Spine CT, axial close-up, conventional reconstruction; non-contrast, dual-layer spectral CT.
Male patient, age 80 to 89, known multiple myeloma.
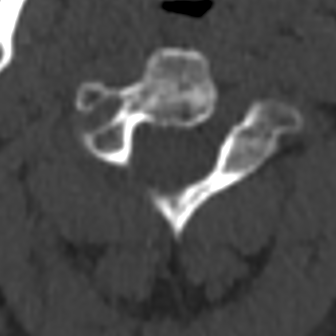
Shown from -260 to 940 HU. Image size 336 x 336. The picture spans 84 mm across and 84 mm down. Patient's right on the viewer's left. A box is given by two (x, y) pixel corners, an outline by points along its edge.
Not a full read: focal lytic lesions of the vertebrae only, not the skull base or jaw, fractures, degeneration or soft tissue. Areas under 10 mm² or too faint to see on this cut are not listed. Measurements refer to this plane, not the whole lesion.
The slice passes through C2.
Recorded lesions:
No lytic lesion was outlined on this cut.